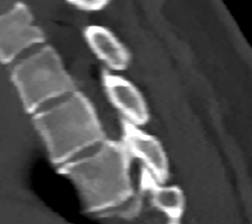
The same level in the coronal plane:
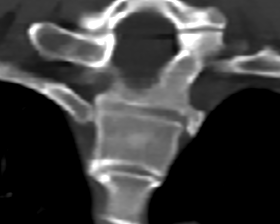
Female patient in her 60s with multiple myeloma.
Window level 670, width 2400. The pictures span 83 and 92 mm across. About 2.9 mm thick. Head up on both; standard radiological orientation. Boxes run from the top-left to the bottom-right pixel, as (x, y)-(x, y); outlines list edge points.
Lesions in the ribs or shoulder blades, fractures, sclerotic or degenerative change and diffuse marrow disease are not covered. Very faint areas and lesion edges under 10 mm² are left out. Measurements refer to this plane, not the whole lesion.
Two enlarged CT reformats of a vertebra, sagittal then coronal, 40 keV virtual monoenergetic image; low-dose technique without contrast.
Cervical and thoracic spine.
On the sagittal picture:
No lytic lesion was outlined on this cut.
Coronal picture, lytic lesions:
No focal lytic lesion is marked on this image.